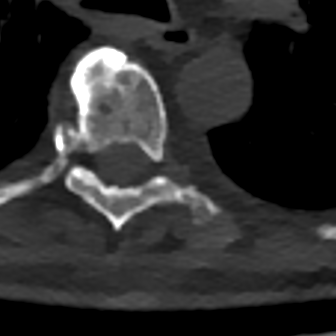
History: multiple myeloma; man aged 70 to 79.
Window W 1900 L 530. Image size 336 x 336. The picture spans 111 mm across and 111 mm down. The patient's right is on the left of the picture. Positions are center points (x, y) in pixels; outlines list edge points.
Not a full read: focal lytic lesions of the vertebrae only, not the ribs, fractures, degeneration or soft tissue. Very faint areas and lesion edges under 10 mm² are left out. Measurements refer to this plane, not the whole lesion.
Axial CT of the spine, zoomed in, virtual monoenergetic reconstruction at 40 keV; unenhanced low-dose dual-energy scan.
Thoracic spine.
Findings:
- Lytic lesion, 5 by 3 mm, at center (104, 108).